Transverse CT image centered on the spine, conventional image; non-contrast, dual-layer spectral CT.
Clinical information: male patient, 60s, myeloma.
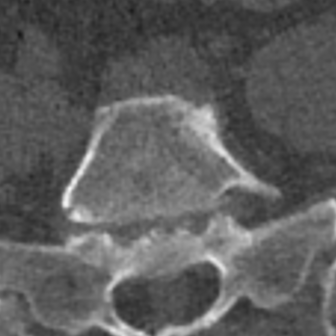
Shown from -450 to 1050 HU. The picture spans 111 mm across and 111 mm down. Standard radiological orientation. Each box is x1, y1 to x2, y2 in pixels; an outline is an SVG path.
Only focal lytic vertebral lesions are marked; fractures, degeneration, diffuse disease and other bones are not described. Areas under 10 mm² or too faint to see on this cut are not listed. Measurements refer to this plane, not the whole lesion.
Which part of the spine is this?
The slice lies in the lumbar spine.
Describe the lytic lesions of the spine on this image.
No lytic lesion was outlined on this cut.